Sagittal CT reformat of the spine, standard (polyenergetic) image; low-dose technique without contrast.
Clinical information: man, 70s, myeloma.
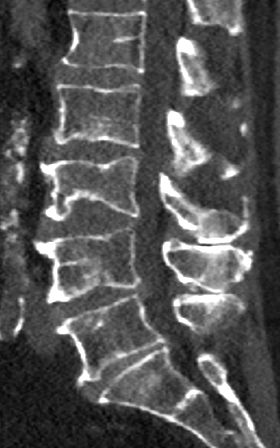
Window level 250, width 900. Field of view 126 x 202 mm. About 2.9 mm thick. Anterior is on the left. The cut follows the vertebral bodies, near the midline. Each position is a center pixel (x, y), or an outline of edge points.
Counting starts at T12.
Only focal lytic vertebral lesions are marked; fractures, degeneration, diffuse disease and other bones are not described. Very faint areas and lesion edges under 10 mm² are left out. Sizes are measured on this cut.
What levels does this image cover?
Levels shown: T12 to L5.
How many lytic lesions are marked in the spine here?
Three osteolytic lesions.
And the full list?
- 1.0 x 0.6 cm osteolytic lesion, at center (73, 103).
- 1.2 x 1.0 cm osteolytic lesion, at center (70, 276).
- 1.4 x 0.7 cm osteolytic lesion, at center (91, 351).